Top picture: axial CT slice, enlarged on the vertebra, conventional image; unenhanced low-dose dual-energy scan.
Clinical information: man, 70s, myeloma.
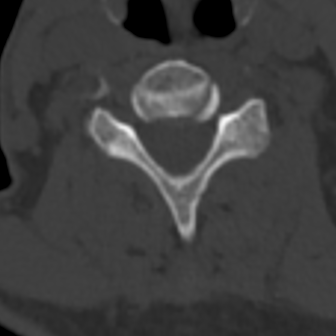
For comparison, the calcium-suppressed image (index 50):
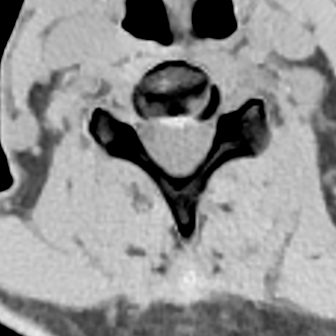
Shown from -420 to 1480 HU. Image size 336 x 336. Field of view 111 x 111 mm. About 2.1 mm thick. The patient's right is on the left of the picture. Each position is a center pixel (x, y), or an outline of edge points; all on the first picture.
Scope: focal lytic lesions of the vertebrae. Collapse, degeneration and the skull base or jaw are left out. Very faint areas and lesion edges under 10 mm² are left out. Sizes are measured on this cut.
Cervical spine.
Levels in the slice: C5 and C6.
Spine lesions on this image:
No lytic lesion was outlined on this cut.